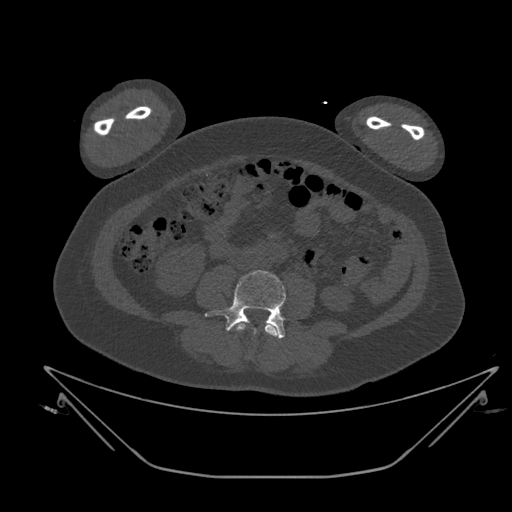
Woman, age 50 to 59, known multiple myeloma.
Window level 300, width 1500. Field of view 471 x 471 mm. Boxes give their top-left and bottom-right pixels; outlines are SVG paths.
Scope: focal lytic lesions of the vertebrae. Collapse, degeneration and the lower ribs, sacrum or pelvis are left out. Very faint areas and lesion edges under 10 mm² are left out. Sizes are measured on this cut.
Axial CT slice of the trunk, conventional reconstruction; low-dose, no contrast.
Lumbar spine.
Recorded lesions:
No focal lytic lesion is marked on this image.